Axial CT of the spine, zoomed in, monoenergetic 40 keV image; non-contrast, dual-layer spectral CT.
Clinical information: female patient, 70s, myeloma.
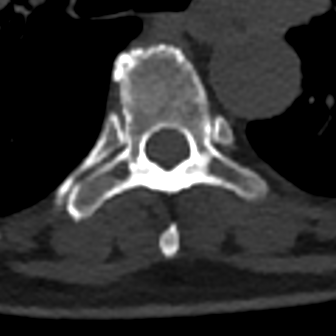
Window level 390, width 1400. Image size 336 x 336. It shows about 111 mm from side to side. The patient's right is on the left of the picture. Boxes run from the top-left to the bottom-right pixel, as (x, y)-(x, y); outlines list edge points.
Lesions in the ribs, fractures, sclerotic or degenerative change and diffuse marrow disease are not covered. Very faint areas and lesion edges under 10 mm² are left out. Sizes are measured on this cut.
The slice lies in the thoracic spine.
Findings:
Lytic lesion, 1.6 x 0.8 cm, outline (147, 59) (151, 59) (155, 64) (158, 64) (161, 59) (171, 59) (178, 73) (174, 71) (172, 77) (163, 80) (152, 72) (146, 77) (143, 76) (141, 82) (138, 79) (135, 88) (129, 74) (135, 68) (141, 67).
Summary: one lytic lesion.